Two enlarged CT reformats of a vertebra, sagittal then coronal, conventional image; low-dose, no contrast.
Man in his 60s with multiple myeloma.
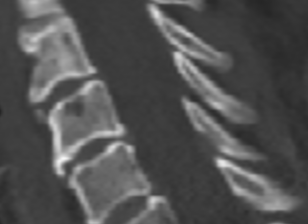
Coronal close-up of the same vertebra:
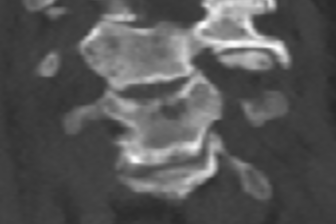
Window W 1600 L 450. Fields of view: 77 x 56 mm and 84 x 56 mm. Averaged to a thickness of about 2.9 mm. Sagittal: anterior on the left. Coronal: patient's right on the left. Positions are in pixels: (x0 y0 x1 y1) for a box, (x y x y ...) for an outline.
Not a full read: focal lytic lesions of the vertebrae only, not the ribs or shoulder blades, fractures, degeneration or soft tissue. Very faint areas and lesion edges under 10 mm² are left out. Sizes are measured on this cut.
Region: cervical spine.
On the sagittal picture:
| Label | Size on this cut | Position |
|---|---|---|
| lytic lesion | 5 mm | (65 102 83 115) |
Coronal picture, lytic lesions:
| Label | Size on this cut | Position |
|---|---|---|
| lytic lesion | 7 mm | (159 98 185 119) |
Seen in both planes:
The lesion at (65 102 83 115) (sagittal) is the one at (159 98 185 119) (coronal): 5 mm front to back, 7 mm side to side, 5 mm tall.